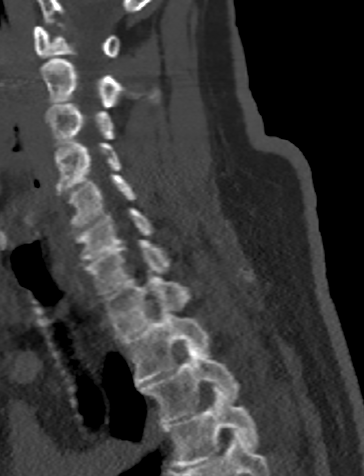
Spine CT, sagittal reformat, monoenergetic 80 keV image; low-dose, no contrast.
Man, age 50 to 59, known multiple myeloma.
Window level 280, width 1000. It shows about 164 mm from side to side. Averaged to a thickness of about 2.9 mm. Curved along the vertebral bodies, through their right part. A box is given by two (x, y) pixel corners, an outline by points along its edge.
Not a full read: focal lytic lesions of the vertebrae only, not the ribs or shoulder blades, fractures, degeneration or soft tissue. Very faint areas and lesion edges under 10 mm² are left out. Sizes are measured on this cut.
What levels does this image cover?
Levels shown: C1 to T5.
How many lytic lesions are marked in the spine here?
Three lytic lesions.
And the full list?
- 5 by 4 mm lytic lesion, at (59, 115)-(68, 124).
- 7 by 4 mm lytic lesion, at (63, 154)-(77, 163).
- 8 by 6 mm lytic lesion, at (152, 340)-(166, 358).